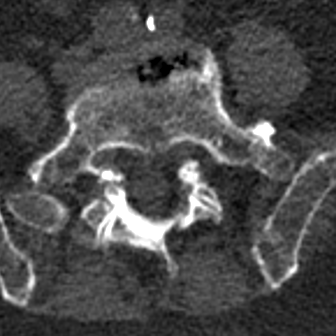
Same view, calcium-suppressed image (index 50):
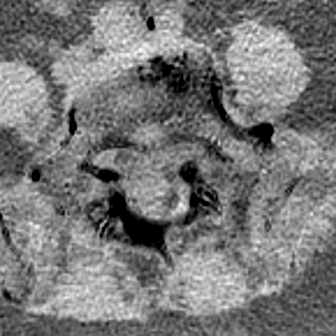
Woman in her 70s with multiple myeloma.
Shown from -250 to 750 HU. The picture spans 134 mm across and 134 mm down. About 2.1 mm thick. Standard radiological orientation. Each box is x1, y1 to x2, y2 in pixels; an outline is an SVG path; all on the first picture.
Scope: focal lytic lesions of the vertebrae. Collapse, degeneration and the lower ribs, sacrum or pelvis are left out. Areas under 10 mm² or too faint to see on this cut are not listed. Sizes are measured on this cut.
First image: spine CT, axial close-up, standard (polyenergetic) image; unenhanced low-dose dual-energy scan.
Region: lumbar spine.
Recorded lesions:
13 mm focal osteolytic lesion, at x1=133 y1=124 x2=164 y2=141. 12 mm focal osteolytic lesion, at x1=223 y1=135 x2=247 y2=156.
Total: two focal osteolytic lesions.